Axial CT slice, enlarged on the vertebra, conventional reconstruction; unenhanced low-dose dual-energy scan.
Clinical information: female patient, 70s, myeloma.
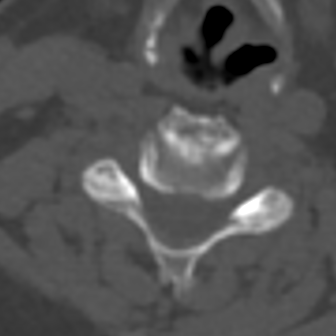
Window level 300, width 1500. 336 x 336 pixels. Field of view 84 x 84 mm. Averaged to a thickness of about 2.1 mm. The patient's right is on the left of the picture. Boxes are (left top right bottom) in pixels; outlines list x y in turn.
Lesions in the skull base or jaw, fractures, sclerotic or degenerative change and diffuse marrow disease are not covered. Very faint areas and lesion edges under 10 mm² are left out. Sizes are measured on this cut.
Region: cervical spine.
Lesions:
No lytic lesion is recorded on this cut.